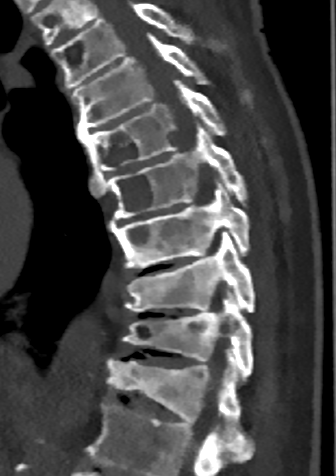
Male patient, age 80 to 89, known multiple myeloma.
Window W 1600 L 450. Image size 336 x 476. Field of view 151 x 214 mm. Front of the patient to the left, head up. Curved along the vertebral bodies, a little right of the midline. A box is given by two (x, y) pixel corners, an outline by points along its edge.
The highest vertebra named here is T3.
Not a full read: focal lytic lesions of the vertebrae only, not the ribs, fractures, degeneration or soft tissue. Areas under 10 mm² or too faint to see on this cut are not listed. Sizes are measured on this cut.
Sagittal CT reformat of the spine, monoenergetic 40 keV image; low-dose, no contrast.
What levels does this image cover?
Vertebrae in view: T3 to L1.
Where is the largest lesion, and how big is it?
19 x 14 mm focal lytic lesion, at (117, 176)-(152, 211).
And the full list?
- 9 x 6 mm focal lytic lesion, at (43, 14)-(61, 27).
- 13 x 9 mm focal lytic lesion, at (62, 41)-(83, 67).
- 6 x 4 mm focal lytic lesion, at (91, 105)-(100, 118).
- 17 x 14 mm focal lytic lesion, at (102, 132)-(137, 166).
- 7 x 5 mm focal lytic lesion, at (167, 132)-(178, 145).
- 19 x 14 mm focal lytic lesion, at (117, 176)-(152, 211).
- 10 x 9 mm focal lytic lesion, at (129, 225)-(148, 245).
- 8 x 6 mm focal lytic lesion, in 2 parts (size of the first), (136, 325)-(150, 338) and (188, 324)-(202, 330).